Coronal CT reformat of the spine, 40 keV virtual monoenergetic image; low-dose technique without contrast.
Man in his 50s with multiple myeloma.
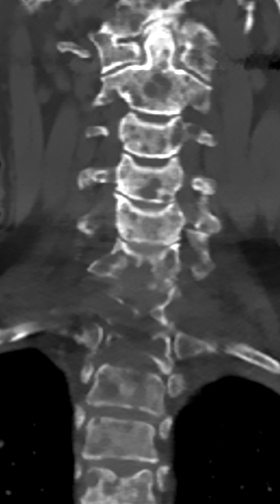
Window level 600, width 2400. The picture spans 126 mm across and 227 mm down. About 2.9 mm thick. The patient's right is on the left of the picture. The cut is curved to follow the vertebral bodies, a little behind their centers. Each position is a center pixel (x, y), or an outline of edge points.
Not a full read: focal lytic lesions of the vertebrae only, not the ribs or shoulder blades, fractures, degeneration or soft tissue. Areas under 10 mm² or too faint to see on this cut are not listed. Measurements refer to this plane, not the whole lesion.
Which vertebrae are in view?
Levels shown: C1 to T4.
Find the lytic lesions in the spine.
- 8 x 4 mm lytic lesion, at center (137, 98).
- 12 x 11 mm lytic lesion, at center (156, 86).
- 11 x 5 mm lytic lesion, at center (177, 132).
- 10 x 7 mm lytic lesion, at center (150, 188).
- 66 x 50 mm lytic lesion, in 4 parts (size of the first), outline (130, 263) (136, 268) (150, 265) (152, 277) (162, 279) (167, 288) (165, 299) (149, 311) (165, 327) (151, 337) (164, 341) (165, 357) (146, 354) (158, 371) (143, 372) (146, 403) (138, 408) (129, 403) (136, 388) (131, 375) (139, 373) (134, 368) (108, 362) (94, 368) (103, 328) (95, 324) (70, 333) (56, 322) (60, 317) (52, 315) (63, 314) (70, 304) (98, 288) (118, 286) (107, 292) (116, 296) (124, 286) (105, 279), outline (52, 348) (62, 350) (67, 355) (81, 352) (84, 348) (88, 348) (89, 351) (85, 354) (82, 362) (68, 361) (69, 367) (74, 370) (71, 373) (64, 373) (55, 362) (56, 358) (45, 353) (45, 350), center (166, 262) and center (110, 388).
- 5 x 3 mm lytic lesion, at center (105, 441).
- Partly shown lytic lesion, in 3 parts, center (139, 493), center (111, 487) and center (93, 478).